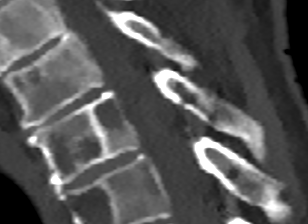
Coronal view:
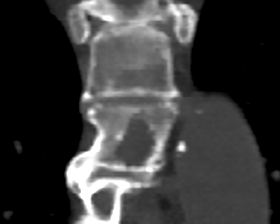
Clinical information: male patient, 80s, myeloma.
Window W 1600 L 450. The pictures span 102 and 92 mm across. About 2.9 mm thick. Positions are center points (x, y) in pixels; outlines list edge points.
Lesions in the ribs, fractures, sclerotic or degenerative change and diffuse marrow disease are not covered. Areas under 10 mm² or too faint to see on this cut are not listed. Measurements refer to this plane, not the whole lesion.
Spine CT, one level in sagittal and coronal reformats, monoenergetic 40 keV image; unenhanced low-dose dual-energy scan.
The pictures show the thoracic spine.
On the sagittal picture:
[{"label": "focal lytic lesion", "size": "18 x 13 mm", "location": "center (74, 153)"},
{"label": "focal lytic lesion", "size": "11 x 9 mm", "location": "center (109, 113)"},
{"label": "focal lytic lesion", "size": "partly visible", "location": "center (89, 205)"},
{"label": "focal lytic lesion", "size": "11 x 4 mm", "location": "center (150, 179)"}]
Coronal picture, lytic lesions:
[{"label": "focal lytic lesion", "size": "16 x 11 mm", "location": "center (134, 142)"},
{"label": "focal lytic lesion", "size": "9 x 6 mm", "location": "center (101, 203)"}]
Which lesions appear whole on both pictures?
The lesion at center (74, 153) (sagittal) is the one at center (134, 142) (coronal): 17 mm front to back, 13 mm side to side, 15 mm tall.